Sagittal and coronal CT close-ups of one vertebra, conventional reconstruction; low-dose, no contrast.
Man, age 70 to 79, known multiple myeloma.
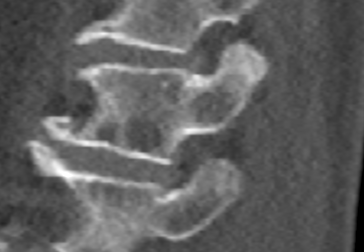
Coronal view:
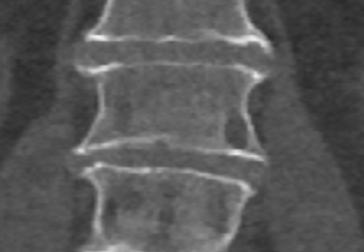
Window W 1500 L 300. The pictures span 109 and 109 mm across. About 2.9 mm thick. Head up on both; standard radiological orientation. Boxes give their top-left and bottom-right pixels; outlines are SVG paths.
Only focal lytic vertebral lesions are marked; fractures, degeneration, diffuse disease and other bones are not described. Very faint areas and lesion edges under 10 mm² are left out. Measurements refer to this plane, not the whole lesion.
The pictures show the thoracic and lumbar spine.
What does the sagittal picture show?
Focal osteolytic lesion, 6 x 4 mm, at x1=98 y1=127 x2=114 y2=141.
Focal osteolytic lesion, 11 x 10 mm, at x1=125 y1=115 x2=161 y2=152; mean about 20 HU.
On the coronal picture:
- Focal osteolytic lesion, 10 x 5 mm, at x1=114 y1=99 x2=131 y2=130.
- Focal osteolytic lesion, 12 x 7 mm, at x1=225 y1=111 x2=247 y2=148; mean about 10 HU.
- Focal osteolytic lesion, 8 x 4 mm, at x1=102 y1=198 x2=116 y2=224.
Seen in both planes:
Sagittal x1=125 y1=115 x2=161 y2=152 matches coronal x1=225 y1=111 x2=247 y2=148; AP 11 mm, transverse 7 mm, craniocaudal 11 mm.